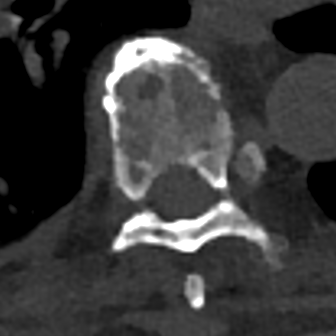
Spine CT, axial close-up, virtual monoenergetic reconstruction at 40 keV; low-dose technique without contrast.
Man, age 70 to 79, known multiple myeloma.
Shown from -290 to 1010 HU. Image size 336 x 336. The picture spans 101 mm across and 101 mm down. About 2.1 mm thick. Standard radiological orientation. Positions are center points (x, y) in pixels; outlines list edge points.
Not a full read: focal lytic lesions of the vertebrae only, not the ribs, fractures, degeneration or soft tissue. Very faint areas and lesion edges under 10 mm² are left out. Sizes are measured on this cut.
The slice lies in the thoracic spine.
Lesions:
- 6 mm lytic lesion, at center (136, 174).
- 17 mm lytic lesion, in 2 parts (size of the first), outline (175, 76) (196, 78) (196, 81) (184, 84) (185, 98) (189, 97) (193, 101) (199, 93) (205, 93) (208, 99) (217, 99) (219, 107) (212, 111) (209, 103) (198, 102) (186, 108) (176, 101) (175, 89) (171, 82) and center (151, 85).